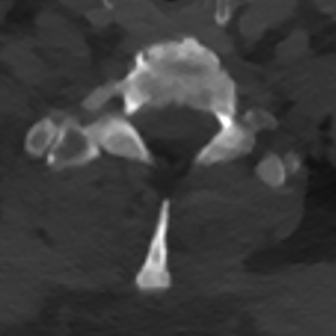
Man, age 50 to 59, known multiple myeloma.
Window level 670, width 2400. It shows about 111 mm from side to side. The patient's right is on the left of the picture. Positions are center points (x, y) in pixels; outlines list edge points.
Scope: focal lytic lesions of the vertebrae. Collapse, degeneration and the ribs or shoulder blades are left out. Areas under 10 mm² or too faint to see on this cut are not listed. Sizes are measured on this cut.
Transverse CT image centered on the spine, virtual monoenergetic reconstruction at 40 keV; low-dose technique without contrast.
Cervical and thoracic spine.
Levels in the slice: C6, C7 and T1.
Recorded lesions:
No lytic lesion was outlined on this cut.